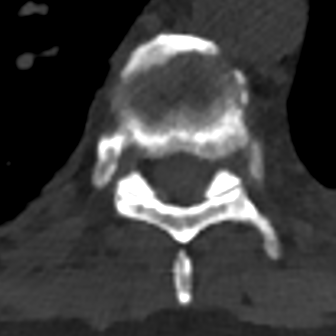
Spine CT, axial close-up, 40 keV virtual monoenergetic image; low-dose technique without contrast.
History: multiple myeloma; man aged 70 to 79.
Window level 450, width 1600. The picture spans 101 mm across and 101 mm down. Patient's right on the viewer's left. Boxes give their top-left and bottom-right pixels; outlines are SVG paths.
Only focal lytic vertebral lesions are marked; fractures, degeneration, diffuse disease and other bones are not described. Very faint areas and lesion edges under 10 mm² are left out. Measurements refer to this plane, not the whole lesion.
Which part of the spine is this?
Thoracic spine.
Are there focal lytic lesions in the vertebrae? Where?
No focal lytic lesion is marked on this image.